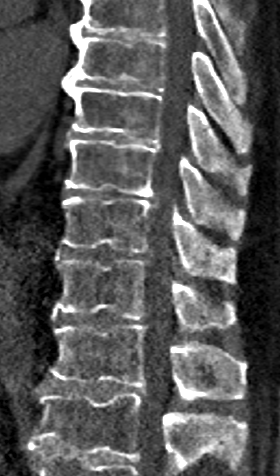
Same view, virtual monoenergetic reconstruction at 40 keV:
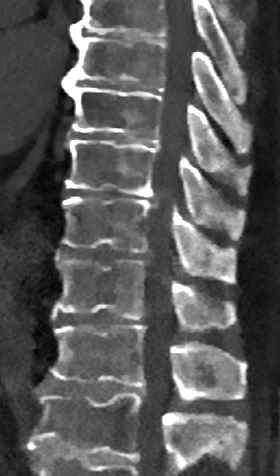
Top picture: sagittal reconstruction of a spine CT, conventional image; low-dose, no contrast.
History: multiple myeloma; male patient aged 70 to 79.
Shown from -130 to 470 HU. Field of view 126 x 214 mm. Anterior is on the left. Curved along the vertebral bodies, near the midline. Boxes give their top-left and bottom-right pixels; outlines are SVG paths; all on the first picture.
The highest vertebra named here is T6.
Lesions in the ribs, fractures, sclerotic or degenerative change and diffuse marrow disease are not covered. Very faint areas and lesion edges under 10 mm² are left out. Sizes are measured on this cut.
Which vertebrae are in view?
Vertebrae in view: T6 to L3.
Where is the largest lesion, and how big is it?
13 x 7 mm focal lytic lesion, at x1=92 y1=43 x2=106 y2=72.
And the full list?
- 13 x 7 mm focal lytic lesion, at x1=92 y1=43 x2=106 y2=72.
- 11 x 7 mm focal lytic lesion, at x1=81 y1=93 x2=102 y2=109.